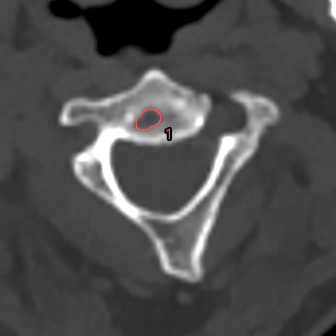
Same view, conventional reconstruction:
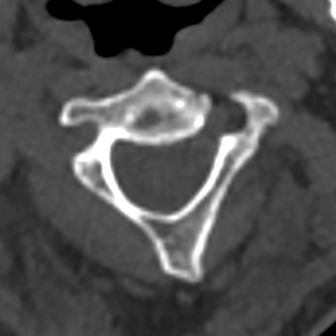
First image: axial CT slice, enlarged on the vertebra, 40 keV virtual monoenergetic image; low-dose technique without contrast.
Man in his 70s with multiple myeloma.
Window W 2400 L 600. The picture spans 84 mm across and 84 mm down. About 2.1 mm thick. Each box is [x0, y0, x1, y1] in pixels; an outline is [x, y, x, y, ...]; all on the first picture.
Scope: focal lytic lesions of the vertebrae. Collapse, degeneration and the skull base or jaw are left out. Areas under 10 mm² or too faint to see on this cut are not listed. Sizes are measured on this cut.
Level: C2.
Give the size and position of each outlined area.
1. Focal lytic lesion, 6 mm, at [137, 110, 159, 128].